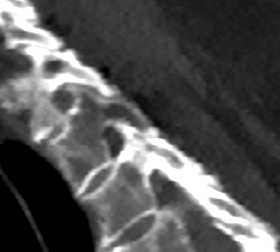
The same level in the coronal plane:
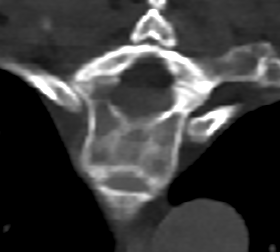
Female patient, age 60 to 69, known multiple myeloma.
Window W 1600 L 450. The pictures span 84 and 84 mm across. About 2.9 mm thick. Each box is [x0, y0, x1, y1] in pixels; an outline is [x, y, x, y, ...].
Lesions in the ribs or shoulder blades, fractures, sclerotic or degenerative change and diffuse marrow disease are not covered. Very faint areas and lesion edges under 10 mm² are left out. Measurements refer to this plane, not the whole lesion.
Sagittal and coronal CT close-ups of one vertebra, monoenergetic 40 keV image; non-contrast, dual-layer spectral CT.
Region: cervical and thoracic spine.
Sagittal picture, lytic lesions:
Osteolytic lesion, 7 x 6 mm, at [69, 158, 90, 178]. 16 x 9 mm osteolytic lesion, at [70, 95, 101, 148]. Osteolytic lesion, 6 x 3 mm, at [104, 105, 125, 116].
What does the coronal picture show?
15 x 7 mm osteolytic lesion, at [92, 86, 116, 135]. 5 x 4 mm osteolytic lesion, seen as 2 separate areas, of which the first was measured, [92, 152, 107, 165] and [152, 160, 164, 175].
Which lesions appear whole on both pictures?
Sagittal [70, 95, 101, 148] matches coronal [92, 86, 116, 135].